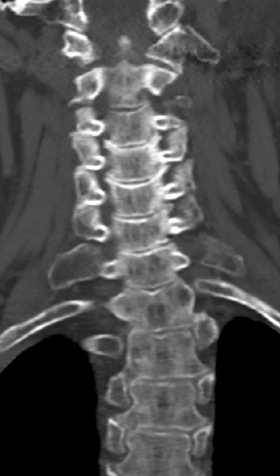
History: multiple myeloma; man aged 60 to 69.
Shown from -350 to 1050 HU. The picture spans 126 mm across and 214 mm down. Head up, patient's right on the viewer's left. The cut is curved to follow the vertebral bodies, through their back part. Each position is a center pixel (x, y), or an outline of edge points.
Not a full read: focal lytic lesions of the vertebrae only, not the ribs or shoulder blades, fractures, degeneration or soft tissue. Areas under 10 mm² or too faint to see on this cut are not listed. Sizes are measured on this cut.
Spine CT, coronal reformat, conventional reconstruction; low-dose, no contrast.
Vertebrae in view: C1 to T4.
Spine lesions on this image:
10 x 6 mm focal osteolytic lesion, at center (157, 315). 6 x 5 mm focal osteolytic lesion, at center (183, 295).
Summary: two focal osteolytic lesions. Largest: 10 x 6 mm.